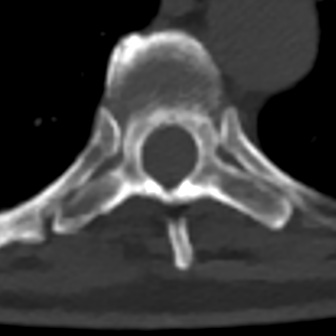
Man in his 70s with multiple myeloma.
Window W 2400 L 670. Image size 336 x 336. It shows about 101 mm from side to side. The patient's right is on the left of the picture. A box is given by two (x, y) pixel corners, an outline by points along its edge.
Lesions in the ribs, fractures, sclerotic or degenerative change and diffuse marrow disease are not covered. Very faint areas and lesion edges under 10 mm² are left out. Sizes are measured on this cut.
Transverse CT image centered on the spine, 40 keV virtual monoenergetic image; low-dose, no contrast.
The slice lies in the thoracic spine.
The slice cuts parts of T5 and T6.
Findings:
No lytic lesion was outlined on this cut.